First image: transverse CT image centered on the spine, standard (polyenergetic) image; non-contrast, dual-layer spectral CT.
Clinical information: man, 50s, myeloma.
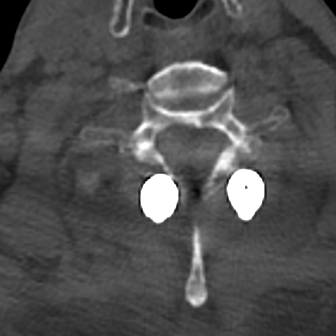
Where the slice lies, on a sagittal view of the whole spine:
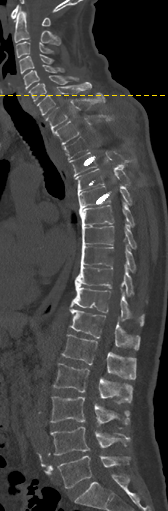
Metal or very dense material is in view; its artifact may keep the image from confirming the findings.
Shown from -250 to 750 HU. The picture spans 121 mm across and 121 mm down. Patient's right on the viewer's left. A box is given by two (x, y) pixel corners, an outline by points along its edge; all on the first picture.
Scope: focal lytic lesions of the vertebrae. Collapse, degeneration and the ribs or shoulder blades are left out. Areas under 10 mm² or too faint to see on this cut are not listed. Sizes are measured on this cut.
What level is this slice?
The slice cuts parts of C6, C7 and T1.
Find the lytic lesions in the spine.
No focal lytic lesion is marked on this image.